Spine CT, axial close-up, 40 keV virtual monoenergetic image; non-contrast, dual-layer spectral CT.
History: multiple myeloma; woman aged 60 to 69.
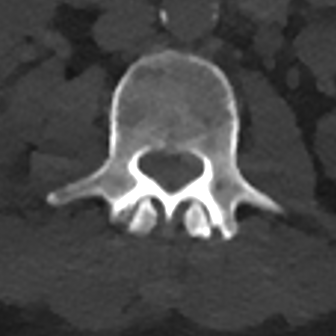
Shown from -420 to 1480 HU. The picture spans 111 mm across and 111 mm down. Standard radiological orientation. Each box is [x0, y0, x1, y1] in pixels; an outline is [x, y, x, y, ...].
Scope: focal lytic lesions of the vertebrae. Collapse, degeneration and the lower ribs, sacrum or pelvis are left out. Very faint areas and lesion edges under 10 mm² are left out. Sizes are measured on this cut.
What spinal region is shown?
Lumbar spine.
The slice cuts parts of L2 and L3.
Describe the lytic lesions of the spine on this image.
No focal lytic lesion is marked on this image.